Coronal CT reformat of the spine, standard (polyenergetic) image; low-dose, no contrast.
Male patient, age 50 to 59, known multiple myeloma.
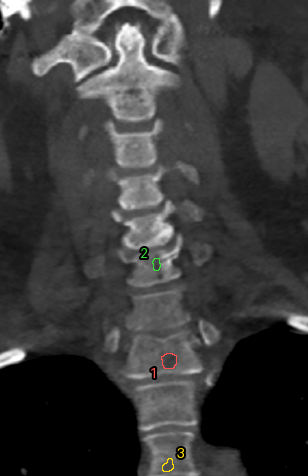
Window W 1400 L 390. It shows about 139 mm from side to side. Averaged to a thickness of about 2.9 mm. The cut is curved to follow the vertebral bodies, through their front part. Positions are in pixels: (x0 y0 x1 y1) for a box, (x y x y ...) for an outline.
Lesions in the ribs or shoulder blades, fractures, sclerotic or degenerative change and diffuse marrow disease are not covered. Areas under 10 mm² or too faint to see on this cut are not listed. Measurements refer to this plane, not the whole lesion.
The image shows C1 to T3.
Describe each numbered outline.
1. 7 x 6 mm focal osteolytic lesion, at (162 354 175 367).
2. 5 x 3 mm focal osteolytic lesion, at (153 259 159 269).
3. 6 x 4 mm focal osteolytic lesion, at (163 459 172 470).